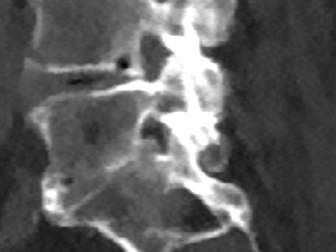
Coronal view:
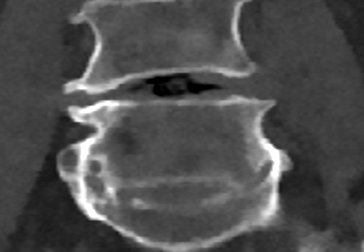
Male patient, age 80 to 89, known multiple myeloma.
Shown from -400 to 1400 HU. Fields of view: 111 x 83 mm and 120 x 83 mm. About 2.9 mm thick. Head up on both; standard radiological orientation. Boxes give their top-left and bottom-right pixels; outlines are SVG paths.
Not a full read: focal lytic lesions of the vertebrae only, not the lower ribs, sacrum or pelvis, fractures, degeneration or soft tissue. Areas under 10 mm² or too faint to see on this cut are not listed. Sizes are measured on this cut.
Sagittal and coronal CT close-ups of one vertebra, monoenergetic 40 keV image; unenhanced low-dose dual-energy scan.
Lumbar spine.
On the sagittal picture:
Focal osteolytic lesion, 8 mm, at x1=84 y1=121 x2=100 y2=144.
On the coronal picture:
Focal osteolytic lesion, 13 mm, at x1=214 y1=7 x2=227 y2=46. 5 mm focal osteolytic lesion, at x1=63 y1=151 x2=74 y2=165. 10 mm focal osteolytic lesion, at x1=114 y1=131 x2=139 y2=154.
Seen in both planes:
The lesion at x1=84 y1=121 x2=100 y2=144 (sagittal) is the one at x1=114 y1=131 x2=139 y2=154 (coronal): 5 mm front to back, 8 mm side to side, 8 mm tall.